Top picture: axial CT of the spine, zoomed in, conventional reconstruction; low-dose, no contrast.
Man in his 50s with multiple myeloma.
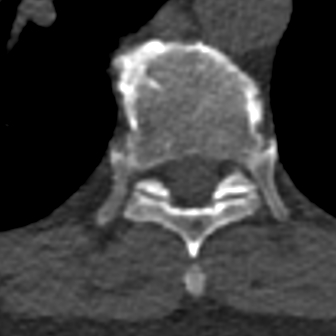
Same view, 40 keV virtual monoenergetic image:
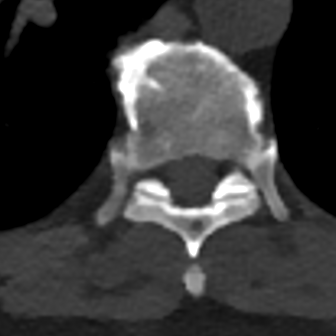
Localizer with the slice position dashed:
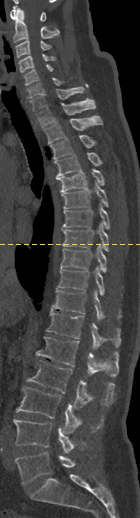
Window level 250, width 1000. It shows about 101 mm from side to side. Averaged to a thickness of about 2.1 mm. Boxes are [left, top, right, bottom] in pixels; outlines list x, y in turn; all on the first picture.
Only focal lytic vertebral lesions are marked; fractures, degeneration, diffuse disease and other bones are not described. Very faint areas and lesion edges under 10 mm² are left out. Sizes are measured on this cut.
Levels in the slice: T7, T8 and T9.
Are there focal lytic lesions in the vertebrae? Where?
- Lytic lesion, 7 x 5 mm, at [140, 121, 162, 139].